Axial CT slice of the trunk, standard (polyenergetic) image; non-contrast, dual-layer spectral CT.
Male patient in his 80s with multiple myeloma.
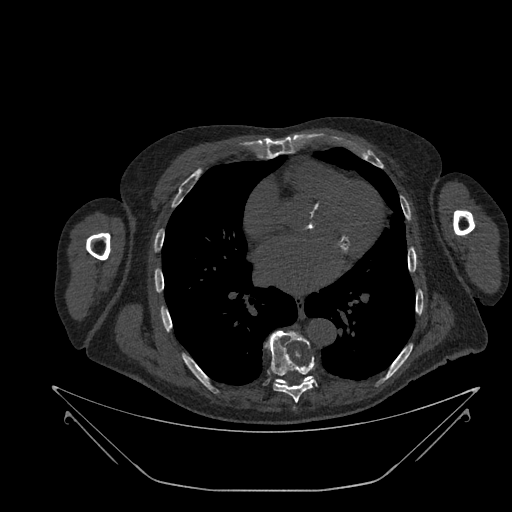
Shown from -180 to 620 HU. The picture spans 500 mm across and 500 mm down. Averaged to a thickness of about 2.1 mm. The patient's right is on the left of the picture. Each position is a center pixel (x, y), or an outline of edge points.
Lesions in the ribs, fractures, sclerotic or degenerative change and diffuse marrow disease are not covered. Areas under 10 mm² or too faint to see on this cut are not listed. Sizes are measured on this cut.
Thoracic spine.
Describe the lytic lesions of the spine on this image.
6 mm focal lytic lesion, at center (277, 365). 30 mm focal lytic lesion, in 2 parts (size of the first), outline (292, 341) (301, 341) (307, 345) (307, 348) (311, 356) (307, 366) (299, 366) (290, 359) (287, 353) (286, 345) and center (285, 340).
Total: two focal lytic lesions. The largest measures 30 mm.